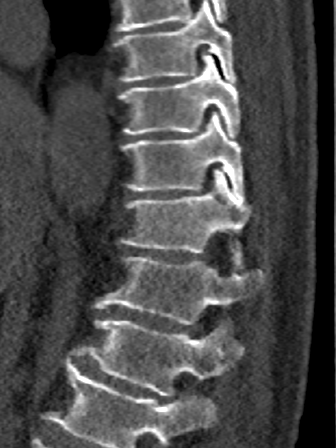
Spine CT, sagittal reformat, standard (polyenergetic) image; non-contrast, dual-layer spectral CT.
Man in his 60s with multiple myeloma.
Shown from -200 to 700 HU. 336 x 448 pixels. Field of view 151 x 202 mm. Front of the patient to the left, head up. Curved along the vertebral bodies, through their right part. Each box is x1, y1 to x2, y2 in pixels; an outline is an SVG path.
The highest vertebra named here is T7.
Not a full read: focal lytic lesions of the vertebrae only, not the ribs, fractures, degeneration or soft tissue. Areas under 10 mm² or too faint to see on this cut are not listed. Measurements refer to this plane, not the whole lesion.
Levels shown: T7 to L2.
Levels:
T7: x1=117 y1=0 x2=226 y2=30; T8: x1=115 y1=0 x2=235 y2=81; T9: x1=119 y1=56 x2=239 y2=137; T10: x1=121 y1=112 x2=244 y2=202; T11: x1=120 y1=170 x2=250 y2=266; T12: x1=95 y1=257 x2=263 y2=324; L1: x1=76 y1=320 x2=243 y2=396; L2: x1=43 y1=363 x2=216 y2=447
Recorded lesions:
No focal lytic lesion is marked on this image.